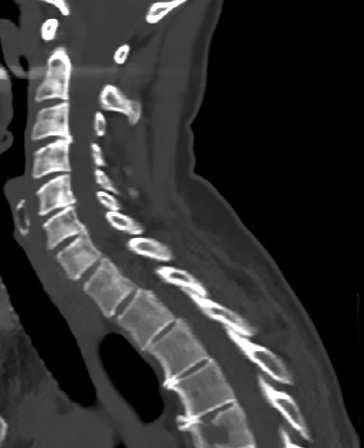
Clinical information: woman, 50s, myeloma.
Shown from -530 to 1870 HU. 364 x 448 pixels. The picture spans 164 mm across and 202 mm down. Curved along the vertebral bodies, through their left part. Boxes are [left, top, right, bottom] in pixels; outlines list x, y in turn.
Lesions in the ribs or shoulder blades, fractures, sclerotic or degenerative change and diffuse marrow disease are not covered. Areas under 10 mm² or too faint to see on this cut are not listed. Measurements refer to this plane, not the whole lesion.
Spine CT, sagittal reformat, monoenergetic 40 keV image; low-dose, no contrast.
Vertebrae in view: C1 to T5.
Recorded lesions:
| Finding | Size | Location |
|---|---|---|
| focal osteolytic lesion | 14 by 11 mm | outline [207, 421, 216, 426, 223, 424, 228, 429, 228, 441, 224, 443, 214, 443, 212, 446, 205, 441, 200, 427] |